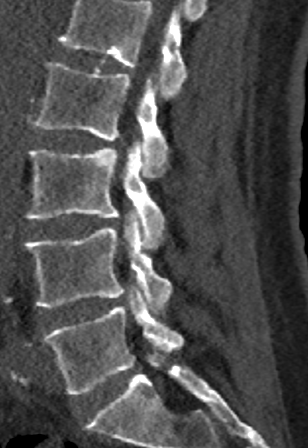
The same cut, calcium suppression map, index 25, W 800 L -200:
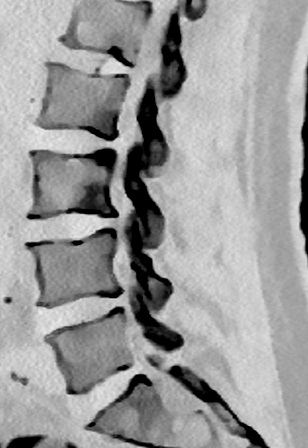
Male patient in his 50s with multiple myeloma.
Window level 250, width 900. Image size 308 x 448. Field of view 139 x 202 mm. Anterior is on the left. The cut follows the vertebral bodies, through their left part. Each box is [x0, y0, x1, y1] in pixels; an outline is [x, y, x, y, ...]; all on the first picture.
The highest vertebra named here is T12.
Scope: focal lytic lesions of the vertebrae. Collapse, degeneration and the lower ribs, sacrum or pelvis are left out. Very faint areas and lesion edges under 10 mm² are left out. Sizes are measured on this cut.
Top picture: spine CT, sagittal reformat, conventional reconstruction; unenhanced low-dose dual-energy scan.
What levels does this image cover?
Vertebrae in view: T12 to L5.
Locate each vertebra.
T12: [184, 0, 206, 19]
L1: [59, 0, 187, 98]
L2: [35, 63, 167, 177]
L3: [27, 142, 165, 249]
L4: [25, 214, 171, 312]
L5: [44, 288, 183, 393]
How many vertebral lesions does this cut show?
No lytic lesion is recorded on this cut.